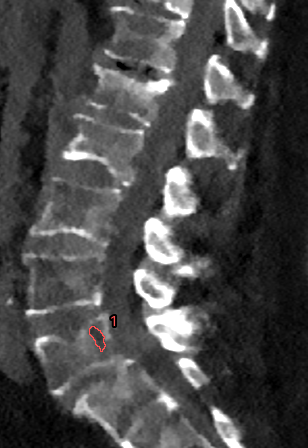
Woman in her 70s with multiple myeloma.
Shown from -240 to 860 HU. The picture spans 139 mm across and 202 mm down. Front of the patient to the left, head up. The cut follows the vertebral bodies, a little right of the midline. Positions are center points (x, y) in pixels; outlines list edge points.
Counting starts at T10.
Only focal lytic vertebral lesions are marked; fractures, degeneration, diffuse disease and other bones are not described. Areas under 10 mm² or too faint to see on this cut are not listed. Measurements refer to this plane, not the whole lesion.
Spine CT, sagittal reformat, monoenergetic 40 keV image; low-dose, no contrast.
Levels shown: T10 to L5.
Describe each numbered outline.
1. 11 mm focal lytic lesion, at center (97, 338).